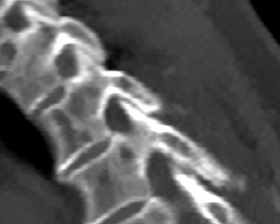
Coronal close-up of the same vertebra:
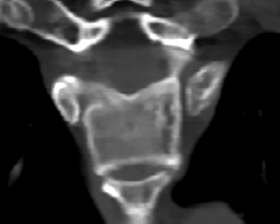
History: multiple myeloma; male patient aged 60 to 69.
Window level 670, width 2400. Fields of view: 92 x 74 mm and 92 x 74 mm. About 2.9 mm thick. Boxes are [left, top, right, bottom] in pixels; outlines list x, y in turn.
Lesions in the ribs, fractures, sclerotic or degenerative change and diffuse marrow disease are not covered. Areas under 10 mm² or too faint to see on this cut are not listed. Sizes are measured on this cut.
Two enlarged CT reformats of a vertebra, sagittal then coronal, virtual monoenergetic reconstruction at 40 keV; unenhanced low-dose dual-energy scan.
Region: thoracic spine.
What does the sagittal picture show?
- Focal lytic lesion, 14 x 5 mm, seen as 2 separate areas, of which the first was measured, outline [56, 110, 62, 111, 69, 120, 75, 138, 74, 149, 67, 145, 61, 134, 63, 128, 52, 116] and [67, 97, 82, 113].
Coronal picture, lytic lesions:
- Focal lytic lesion, 16 x 3 mm, at [162, 102, 172, 150].